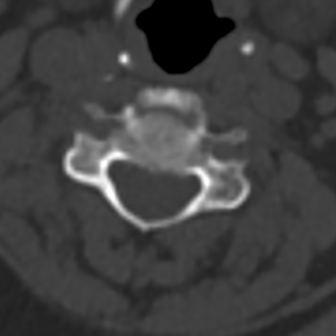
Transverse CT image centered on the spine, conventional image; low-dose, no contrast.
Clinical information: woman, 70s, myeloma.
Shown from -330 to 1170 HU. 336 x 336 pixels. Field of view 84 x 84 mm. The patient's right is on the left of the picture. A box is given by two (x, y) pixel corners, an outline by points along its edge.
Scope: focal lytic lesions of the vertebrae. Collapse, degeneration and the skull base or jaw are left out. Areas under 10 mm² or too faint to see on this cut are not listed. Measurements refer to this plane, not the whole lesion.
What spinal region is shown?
Cervical spine.
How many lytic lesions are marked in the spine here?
No focal lytic lesion is marked on this image.